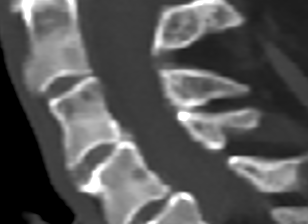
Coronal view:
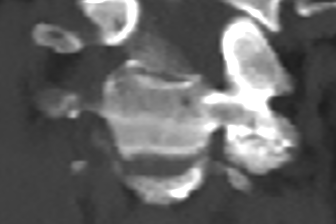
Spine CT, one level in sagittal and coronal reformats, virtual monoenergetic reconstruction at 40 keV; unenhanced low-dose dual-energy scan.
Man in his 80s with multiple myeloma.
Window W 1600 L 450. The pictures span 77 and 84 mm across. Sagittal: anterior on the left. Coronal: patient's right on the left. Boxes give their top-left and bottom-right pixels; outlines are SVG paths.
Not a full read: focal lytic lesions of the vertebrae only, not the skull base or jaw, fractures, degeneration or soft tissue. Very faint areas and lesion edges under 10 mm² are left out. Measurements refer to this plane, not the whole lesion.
Region: cervical spine.
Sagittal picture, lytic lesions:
No lytic lesion was outlined on this cut.
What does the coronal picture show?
No focal lytic lesion is marked on this image.